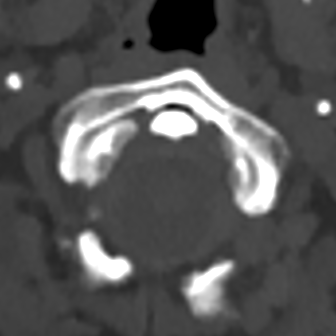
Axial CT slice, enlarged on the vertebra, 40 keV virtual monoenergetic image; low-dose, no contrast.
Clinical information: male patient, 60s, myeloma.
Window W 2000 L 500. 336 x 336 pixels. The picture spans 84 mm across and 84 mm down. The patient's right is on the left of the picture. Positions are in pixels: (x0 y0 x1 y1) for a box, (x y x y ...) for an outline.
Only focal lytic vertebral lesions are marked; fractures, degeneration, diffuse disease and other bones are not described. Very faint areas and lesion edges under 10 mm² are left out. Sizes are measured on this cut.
Levels in the slice: C1 and C2.
The vertebra's cross-section is at (53 69 289 212).
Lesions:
No lytic lesion was outlined on this cut.